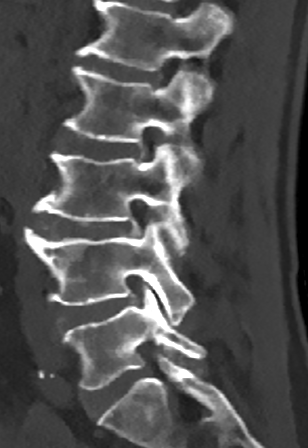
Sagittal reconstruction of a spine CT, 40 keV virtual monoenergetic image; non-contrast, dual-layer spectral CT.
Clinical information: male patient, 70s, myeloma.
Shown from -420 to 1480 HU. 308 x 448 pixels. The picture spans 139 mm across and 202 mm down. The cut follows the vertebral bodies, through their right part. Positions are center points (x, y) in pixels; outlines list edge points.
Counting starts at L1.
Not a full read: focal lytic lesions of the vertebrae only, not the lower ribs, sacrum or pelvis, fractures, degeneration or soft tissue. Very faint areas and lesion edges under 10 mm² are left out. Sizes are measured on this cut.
The image shows L1 to L5.
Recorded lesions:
No lytic lesion was outlined on this cut.